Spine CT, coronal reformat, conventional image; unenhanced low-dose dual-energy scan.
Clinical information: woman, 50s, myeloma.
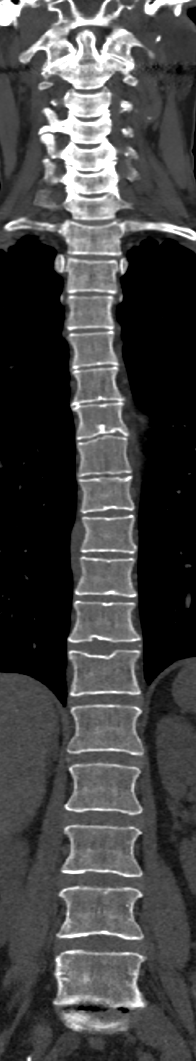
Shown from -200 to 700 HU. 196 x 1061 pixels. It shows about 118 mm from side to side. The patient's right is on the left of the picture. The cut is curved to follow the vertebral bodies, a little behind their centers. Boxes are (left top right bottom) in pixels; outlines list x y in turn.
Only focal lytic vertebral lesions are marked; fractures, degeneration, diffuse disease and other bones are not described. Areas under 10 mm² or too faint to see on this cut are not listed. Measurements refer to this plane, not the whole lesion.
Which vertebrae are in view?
Vertebrae in view: C1 to L5.
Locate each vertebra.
C1: (19 29 139 67); C2: (38 30 136 89); C3: (50 88 132 117); C4: (38 109 132 142); C5: (40 134 136 170); C6: (43 159 138 193); C7: (35 188 130 219); T1: (64 221 122 255); T2: (67 258 117 292); T3: (66 296 114 329); T4: (69 332 117 367); T5: (74 367 123 404); T6: (74 403 127 438); T7: (77 436 130 474); T8: (80 477 133 512); T9: (80 516 136 552); T10: (76 557 136 596); T11: (68 601 140 642); T12: (68 651 140 695); L1: (67 704 143 754); L2: (64 763 141 814); L3: (61 826 141 875); L4: (56 887 143 939); L5: (54 950 144 1008)
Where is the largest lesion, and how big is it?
Focal lytic lesion, 5 x 4 mm, at (123 669 130 675).